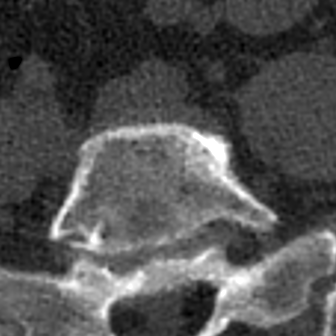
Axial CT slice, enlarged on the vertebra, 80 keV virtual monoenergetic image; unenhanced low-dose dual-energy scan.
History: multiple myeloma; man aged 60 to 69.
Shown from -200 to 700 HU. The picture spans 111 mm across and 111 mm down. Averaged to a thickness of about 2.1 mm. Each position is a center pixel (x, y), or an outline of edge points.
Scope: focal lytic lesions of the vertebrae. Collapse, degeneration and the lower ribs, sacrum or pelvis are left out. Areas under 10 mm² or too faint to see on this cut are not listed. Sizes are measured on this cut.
Region: lumbar spine.
This is L5.
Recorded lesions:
No focal lytic lesion is marked on this image.